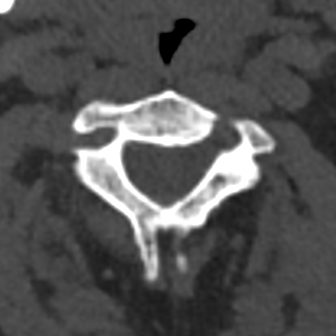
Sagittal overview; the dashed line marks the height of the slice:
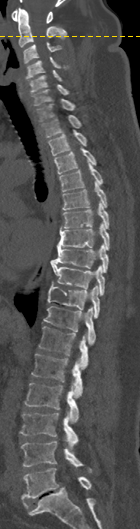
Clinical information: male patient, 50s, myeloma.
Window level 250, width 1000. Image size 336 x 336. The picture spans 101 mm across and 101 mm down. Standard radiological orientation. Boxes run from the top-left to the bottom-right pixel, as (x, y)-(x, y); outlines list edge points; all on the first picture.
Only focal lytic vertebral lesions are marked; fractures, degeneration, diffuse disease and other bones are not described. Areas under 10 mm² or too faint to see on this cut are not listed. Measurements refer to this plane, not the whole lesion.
First image: spine CT, axial close-up, conventional image; low-dose technique without contrast.
This is C2.
The vertebra's cross-section is at (73, 89)-(274, 279).
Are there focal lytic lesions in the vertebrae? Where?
No focal lytic lesion is marked on this image.